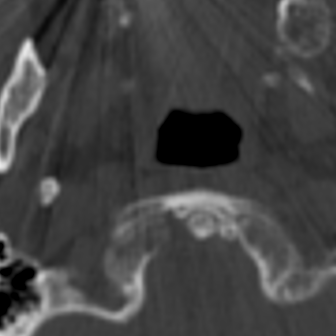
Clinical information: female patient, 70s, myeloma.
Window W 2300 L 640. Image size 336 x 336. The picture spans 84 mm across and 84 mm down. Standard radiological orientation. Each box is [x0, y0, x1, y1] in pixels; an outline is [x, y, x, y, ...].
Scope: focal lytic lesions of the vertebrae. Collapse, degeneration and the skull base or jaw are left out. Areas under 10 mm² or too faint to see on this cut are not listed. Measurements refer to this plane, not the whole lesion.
Axial CT of the spine, zoomed in, conventional image; unenhanced low-dose dual-energy scan.
The slice cuts parts of C1 and C2.
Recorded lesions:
No focal lytic lesion is marked on this image.